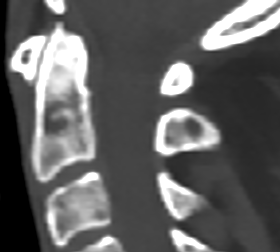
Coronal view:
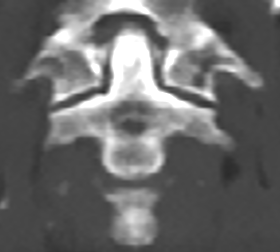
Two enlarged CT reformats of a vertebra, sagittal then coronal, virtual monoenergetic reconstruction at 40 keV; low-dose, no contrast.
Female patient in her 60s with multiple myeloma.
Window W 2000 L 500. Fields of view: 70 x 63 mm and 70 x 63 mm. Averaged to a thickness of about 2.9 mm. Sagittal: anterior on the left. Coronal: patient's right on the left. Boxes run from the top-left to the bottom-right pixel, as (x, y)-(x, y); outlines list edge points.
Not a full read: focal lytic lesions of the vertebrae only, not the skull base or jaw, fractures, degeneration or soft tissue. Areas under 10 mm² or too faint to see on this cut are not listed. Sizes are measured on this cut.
Cervical spine.
Centered on C2. Also in view: C1, C3 and C4.
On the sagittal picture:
9 x 6 mm focal lytic lesion, at (44, 101)-(66, 133).
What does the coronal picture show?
Focal lytic lesion, 5 x 3 mm, at (49, 58)-(63, 73). Focal lytic lesion, 12 x 8 mm, at (110, 101)-(155, 133).
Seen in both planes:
The lesion at (44, 101)-(66, 133) (sagittal) is the one at (110, 101)-(155, 133) (coronal): 6 mm front to back, 11 mm side to side, 8 mm tall.